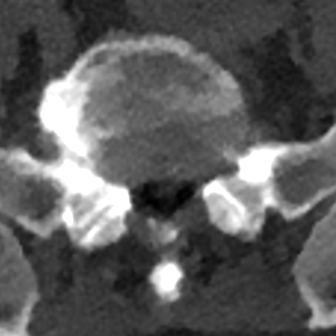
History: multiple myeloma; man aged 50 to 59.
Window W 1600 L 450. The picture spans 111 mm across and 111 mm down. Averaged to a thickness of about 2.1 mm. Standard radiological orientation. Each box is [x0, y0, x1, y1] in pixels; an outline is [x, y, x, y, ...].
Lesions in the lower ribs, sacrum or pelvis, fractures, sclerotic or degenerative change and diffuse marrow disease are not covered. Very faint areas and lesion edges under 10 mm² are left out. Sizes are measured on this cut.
Axial CT of the spine, zoomed in, 40 keV virtual monoenergetic image; low-dose technique without contrast.
Region: lumbar spine.
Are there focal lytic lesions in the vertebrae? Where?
No focal lytic lesion is marked on this image.